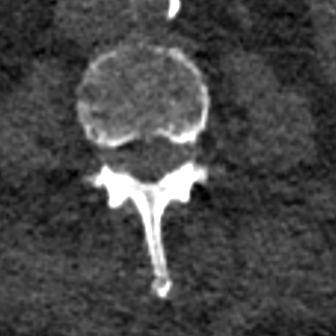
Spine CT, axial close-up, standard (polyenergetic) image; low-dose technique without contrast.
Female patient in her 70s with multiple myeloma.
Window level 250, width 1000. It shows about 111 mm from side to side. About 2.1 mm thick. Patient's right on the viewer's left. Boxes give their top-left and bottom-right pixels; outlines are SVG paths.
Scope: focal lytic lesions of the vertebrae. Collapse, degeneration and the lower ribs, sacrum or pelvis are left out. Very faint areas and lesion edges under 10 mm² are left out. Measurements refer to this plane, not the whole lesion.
Lumbar spine.
This is L3.
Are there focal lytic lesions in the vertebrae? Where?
10 by 5 mm focal lytic lesion, outline M79 84H102L105 88L101 90L97 100H78Z. 9 by 6 mm focal lytic lesion, outline M143 46L153 52V58L149 62H138L132 65L128 55Z.
In all, two focal lytic lesions on this image.